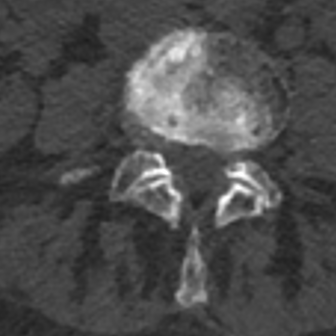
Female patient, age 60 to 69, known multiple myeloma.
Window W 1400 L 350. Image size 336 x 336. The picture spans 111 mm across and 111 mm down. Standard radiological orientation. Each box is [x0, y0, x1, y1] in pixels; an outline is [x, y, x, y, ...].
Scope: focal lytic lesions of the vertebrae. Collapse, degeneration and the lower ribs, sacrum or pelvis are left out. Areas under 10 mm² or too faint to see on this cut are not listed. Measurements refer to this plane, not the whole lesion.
Axial CT of the spine, zoomed in, conventional reconstruction; unenhanced low-dose dual-energy scan.
The slice lies in the lumbar spine.
Vertebra: [127, 30, 289, 307].
Findings:
12 mm focal osteolytic lesion, outline [274, 77, 280, 79, 289, 100, 288, 105, 282, 111, 278, 110, 278, 94, 272, 84].